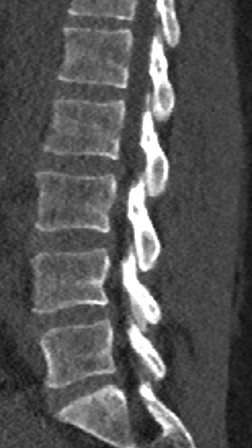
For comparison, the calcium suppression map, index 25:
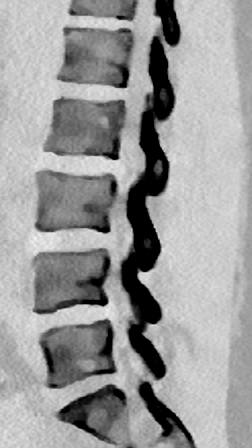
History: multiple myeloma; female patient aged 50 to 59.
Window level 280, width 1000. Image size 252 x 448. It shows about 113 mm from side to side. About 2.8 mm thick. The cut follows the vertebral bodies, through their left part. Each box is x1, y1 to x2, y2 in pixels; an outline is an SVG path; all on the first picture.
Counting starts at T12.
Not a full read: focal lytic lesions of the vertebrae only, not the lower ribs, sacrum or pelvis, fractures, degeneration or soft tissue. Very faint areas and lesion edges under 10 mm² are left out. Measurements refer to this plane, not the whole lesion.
First image: sagittal reconstruction of a spine CT, standard (polyenergetic) image; low-dose technique without contrast.
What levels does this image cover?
Vertebrae in view: T12 to L5.
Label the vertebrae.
T12: x1=67 y1=0 x2=179 y2=47
L1: x1=57 y1=28 x2=175 y2=119
L2: x1=45 y1=97 x2=169 y2=195
L3: x1=35 y1=171 x2=160 y2=271
L4: x1=31 y1=248 x2=160 y2=329
L5: x1=41 y1=320 x2=165 y2=388
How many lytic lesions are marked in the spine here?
One focal osteolytic lesion.
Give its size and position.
0.5 x 0.4 cm focal osteolytic lesion, at x1=84 y1=360 x2=93 y2=370.